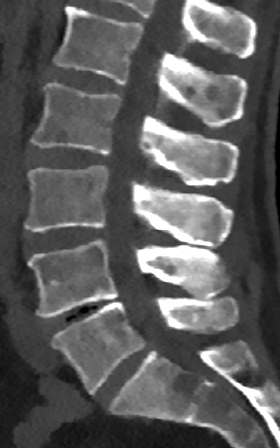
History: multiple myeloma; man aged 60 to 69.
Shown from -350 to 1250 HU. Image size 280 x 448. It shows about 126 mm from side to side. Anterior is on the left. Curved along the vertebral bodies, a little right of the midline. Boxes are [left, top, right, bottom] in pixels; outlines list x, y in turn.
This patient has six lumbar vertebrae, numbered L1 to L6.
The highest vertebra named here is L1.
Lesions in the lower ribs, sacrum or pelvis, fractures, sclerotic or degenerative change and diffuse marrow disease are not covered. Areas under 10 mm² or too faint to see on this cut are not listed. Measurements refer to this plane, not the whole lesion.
Spine CT, sagittal reformat, 40 keV virtual monoenergetic image; non-contrast, dual-layer spectral CT.
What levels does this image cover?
Vertebrae in view: L1 to L6.
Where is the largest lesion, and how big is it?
- Osteolytic lesion, 0.6 x 0.5 cm, at [55, 131, 66, 141].